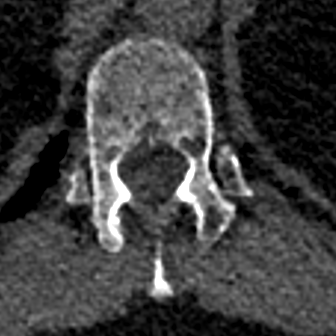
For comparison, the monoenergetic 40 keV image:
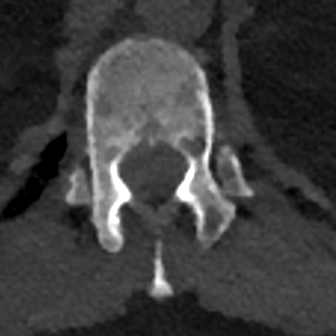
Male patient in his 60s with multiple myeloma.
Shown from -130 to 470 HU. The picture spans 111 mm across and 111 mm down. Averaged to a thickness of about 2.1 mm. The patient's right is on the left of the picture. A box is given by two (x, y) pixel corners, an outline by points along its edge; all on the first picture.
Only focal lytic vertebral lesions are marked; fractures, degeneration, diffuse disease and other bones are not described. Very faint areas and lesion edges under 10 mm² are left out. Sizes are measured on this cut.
First image: axial CT of the spine, zoomed in, conventional reconstruction; non-contrast, dual-layer spectral CT.
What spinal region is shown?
Thoracic spine.
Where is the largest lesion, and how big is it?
7 x 7 mm osteolytic lesion, outline (194, 135) (203, 137) (205, 140) (204, 150) (198, 156) (194, 156) (185, 146) (185, 141) (192, 141).